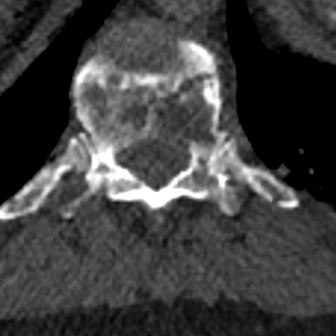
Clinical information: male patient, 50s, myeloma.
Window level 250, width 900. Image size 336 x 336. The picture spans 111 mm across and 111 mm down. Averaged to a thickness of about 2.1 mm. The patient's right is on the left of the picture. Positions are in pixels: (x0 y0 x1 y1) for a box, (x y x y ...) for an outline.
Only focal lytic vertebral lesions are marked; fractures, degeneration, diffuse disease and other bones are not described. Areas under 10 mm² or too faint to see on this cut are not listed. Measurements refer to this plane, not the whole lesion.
Transverse CT image centered on the spine, standard (polyenergetic) image; low-dose technique without contrast.
The slice lies in the thoracic spine.
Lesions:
[{"label": "lytic lesion", "size": "1.1 x 0.6 cm", "location": "(86 87 105 117)"},
{"label": "lytic lesion", "size": "0.9 x 0.8 cm", "location": "(121 104 147 129)"},
{"label": "lytic lesion", "size": "2.0 x 1.6 cm", "location": "(157 92 212 141)"}]